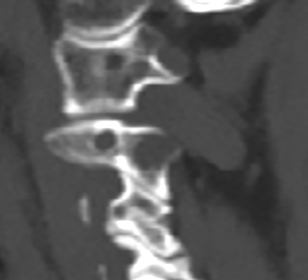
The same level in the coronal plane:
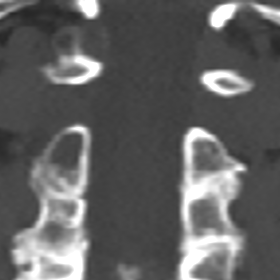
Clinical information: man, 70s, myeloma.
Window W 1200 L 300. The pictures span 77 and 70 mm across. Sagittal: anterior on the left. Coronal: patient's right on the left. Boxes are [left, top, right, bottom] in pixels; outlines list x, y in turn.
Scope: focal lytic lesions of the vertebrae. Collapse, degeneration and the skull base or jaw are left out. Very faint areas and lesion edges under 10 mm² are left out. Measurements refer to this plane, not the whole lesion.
Spine CT, one level in sagittal and coronal reformats, monoenergetic 80 keV image; low-dose, no contrast.
Cervical spine.
Centered on C2. Neighbors in view: C1, C3 and C4.
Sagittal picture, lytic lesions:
8 x 7 mm focal lytic lesion, at [135, 135, 164, 165].
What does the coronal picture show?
8 x 5 mm focal lytic lesion, at [55, 135, 78, 162].
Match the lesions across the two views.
Sagittal [135, 135, 164, 165] matches coronal [55, 135, 78, 162]; AP 7 mm, transverse 6 mm, craniocaudal 8 mm.